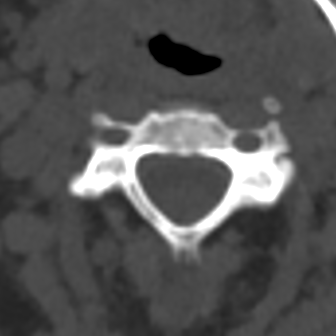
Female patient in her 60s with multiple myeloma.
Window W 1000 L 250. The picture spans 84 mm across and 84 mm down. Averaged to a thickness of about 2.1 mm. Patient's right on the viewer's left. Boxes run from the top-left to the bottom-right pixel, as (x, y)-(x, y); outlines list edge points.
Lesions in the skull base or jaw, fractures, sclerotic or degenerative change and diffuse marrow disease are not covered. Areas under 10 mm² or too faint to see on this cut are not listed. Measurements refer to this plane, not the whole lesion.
Axial CT slice, enlarged on the vertebra, conventional image; low-dose technique without contrast.
Cervical spine.
Vertebra: (80, 106)-(294, 257).
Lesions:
No lytic lesion is recorded on this cut.